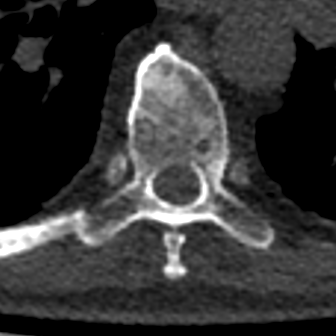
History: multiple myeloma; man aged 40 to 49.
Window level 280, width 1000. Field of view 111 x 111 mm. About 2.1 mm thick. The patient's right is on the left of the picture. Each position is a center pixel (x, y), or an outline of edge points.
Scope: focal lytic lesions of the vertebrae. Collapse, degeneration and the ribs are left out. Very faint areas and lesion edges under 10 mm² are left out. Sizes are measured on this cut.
Transverse CT image centered on the spine, standard (polyenergetic) image; low-dose, no contrast.
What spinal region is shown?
Thoracic spine.
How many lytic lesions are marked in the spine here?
One focal lytic lesion.
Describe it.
- 5 x 4 mm focal lytic lesion, at center (201, 146).